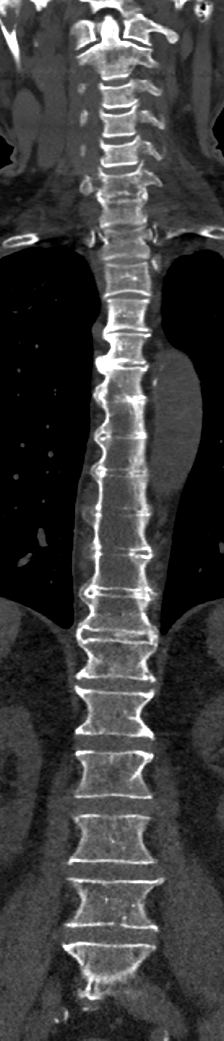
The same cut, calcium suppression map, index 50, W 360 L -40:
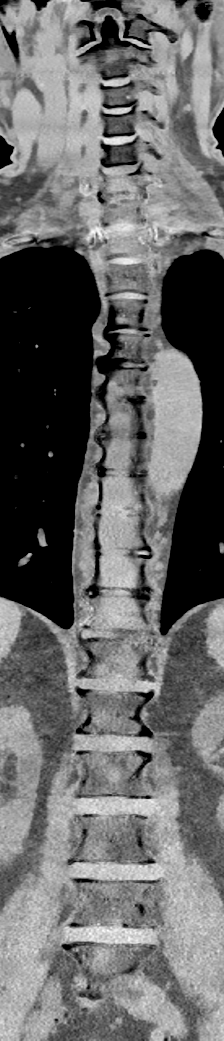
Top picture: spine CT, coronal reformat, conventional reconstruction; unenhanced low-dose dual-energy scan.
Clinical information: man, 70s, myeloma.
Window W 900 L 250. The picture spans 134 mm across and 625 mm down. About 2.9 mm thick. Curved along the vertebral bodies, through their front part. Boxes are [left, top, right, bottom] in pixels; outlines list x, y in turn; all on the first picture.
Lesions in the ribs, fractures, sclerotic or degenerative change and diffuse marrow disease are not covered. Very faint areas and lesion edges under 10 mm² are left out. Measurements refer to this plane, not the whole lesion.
Vertebrae in view: C1 to L5.
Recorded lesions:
[{"label": "focal osteolytic lesion", "size": "6 x 4 mm", "location": "[104, 52, 111, 61]"},
{"label": "focal osteolytic lesion", "size": "6 x 4 mm", "location": "[129, 184, 135, 192]"},
{"label": "focal osteolytic lesion", "size": "9 x 8 mm", "location": "[107, 382, 120, 394]"},
{"label": "focal osteolytic lesion", "size": "13 x 11 mm", "location": "[110, 412, 129, 430]"},
{"label": "focal osteolytic lesion", "size": "21 x 14 mm", "location": "[105, 439, 130, 468]"},
{"label": "focal osteolytic lesion", "size": "24 x 19 mm", "location": "outline [112, 476, 122, 477, 126, 480, 127, 490, 132, 495, 133, 499, 130, 504, 126, 503, 118, 510, 102, 510, 102, 502, 104, 499, 104, 478]"},
{"label": "focal osteolytic lesion", "size": "26 x 20 mm", "location": "outline [104, 515, 123, 516, 131, 519, 132, 533, 137, 536, 134, 544, 113, 547, 103, 545, 99, 537, 99, 526]"},
{"label": "focal osteolytic lesion", "size": "26 x 19 mm", "location": "outline [103, 556, 122, 556, 129, 558, 134, 563, 137, 578, 133, 581, 134, 585, 132, 587, 103, 585, 99, 566, 103, 561]"},
{"label": "focal osteolytic lesion", "size": "24 x 12 mm", "location": "[97, 597, 136, 616]"},
{"label": "focal osteolytic lesion", "size": "9 x 6 mm", "location": "[96, 664, 108, 674]"},
{"label": "focal osteolytic lesion", "size": "10 x 8 mm", "location": "[107, 766, 119, 782]"},
{"label": "focal osteolytic lesion", "size": "13 x 4 mm", "location": "[83, 883, 103, 890]"},
{"label": "focal osteolytic lesion", "size": "6 x 4 mm", "location": "[133, 948, 140, 956]"}]